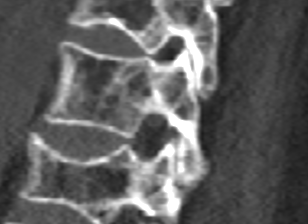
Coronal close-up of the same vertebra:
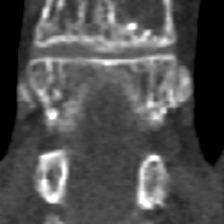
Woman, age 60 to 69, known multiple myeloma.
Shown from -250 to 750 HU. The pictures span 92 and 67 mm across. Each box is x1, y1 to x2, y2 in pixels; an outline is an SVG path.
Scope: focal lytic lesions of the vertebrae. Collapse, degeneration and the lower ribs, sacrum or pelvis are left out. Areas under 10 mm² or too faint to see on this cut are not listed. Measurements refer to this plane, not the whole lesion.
Spine CT, one level in sagittal and coronal reformats, standard (polyenergetic) image; non-contrast, dual-layer spectral CT.
Thoracic and lumbar spine.
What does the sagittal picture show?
Focal lytic lesion, partly visible, at x1=93 y1=0 x2=154 y2=29.
Focal lytic lesion, 5 x 4 mm, at x1=184 y1=6 x2=196 y2=22.
Focal lytic lesion, 18 x 10 mm, seen as 2 separate areas, of which the first was measured, outline M85 54L97 60L115 62V67L109 71L108 80L102 85L95 108L91 112L87 107L92 95L83 87L86 71L80 68V62Z and x1=99 y1=94 x2=118 y2=119.
Focal lytic lesion, 7 x 6 mm, at x1=129 y1=74 x2=147 y2=95.
Focal lytic lesion, 10 x 5 mm, at x1=49 y1=162 x2=69 y2=195.
Focal lytic lesion, 13 x 9 mm, at x1=90 y1=166 x2=128 y2=197.
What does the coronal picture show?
- Focal lytic lesion, partly visible, seen as 2 separate areas, x1=114 y1=0 x2=164 y2=34 and x1=59 y1=0 x2=78 y2=28.
- Focal lytic lesion, 6 x 2 mm, at x1=140 y1=74 x2=147 y2=94.
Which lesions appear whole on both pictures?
The lesion at x1=129 y1=74 x2=147 y2=95 (sagittal) is the one at x1=140 y1=74 x2=147 y2=94 (coronal): 6 mm front to back, 2 mm side to side, 6 mm tall.